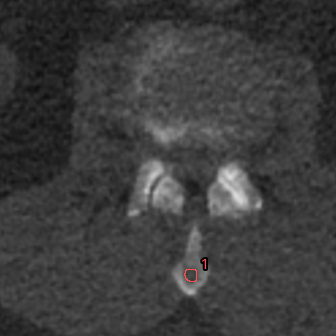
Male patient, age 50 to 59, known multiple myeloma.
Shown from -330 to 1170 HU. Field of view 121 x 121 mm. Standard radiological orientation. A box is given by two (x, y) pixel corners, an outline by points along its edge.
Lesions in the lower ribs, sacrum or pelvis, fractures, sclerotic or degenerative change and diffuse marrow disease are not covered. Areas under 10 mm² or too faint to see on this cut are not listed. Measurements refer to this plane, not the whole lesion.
Spine CT, axial close-up, conventional image; low-dose, no contrast.
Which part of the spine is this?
Lumbar spine.
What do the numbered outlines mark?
1. Lytic lesion, 5 x 4 mm, at (185, 270)-(195, 280).